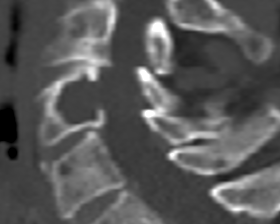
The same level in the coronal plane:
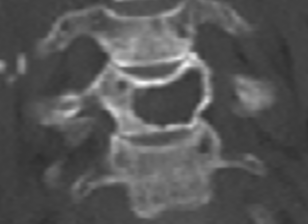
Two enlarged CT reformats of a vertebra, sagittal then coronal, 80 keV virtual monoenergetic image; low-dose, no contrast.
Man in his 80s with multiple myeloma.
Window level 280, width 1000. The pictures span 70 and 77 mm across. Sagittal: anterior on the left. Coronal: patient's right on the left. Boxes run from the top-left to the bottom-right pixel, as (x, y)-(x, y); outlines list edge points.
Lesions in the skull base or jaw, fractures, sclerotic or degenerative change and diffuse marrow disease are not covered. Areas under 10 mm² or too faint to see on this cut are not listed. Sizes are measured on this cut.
The pictures show the cervical spine.
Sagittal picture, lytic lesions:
- Focal osteolytic lesion, 12 by 10 mm, at (56, 79)-(98, 123).
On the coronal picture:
Focal osteolytic lesion, 19 by 12 mm, at (133, 69)-(203, 126).
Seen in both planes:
The lesion at (56, 79)-(98, 123) (sagittal) is the one at (133, 69)-(203, 126) (coronal): 11 mm front to back, 18 mm side to side, 14 mm tall.